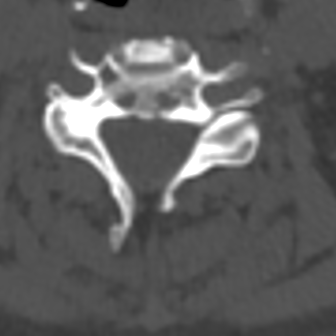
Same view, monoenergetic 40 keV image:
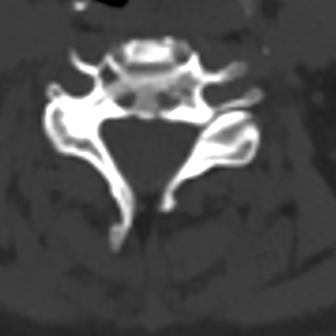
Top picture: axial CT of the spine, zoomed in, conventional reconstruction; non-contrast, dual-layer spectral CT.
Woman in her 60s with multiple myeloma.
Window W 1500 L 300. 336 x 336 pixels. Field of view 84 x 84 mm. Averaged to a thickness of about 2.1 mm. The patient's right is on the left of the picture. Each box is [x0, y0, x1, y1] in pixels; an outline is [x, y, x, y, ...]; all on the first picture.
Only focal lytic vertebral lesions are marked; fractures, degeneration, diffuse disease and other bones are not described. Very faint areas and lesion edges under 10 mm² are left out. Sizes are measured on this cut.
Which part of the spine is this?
Region: cervical spine.
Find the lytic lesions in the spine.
Focal lytic lesion, 0.5 x 0.3 cm, at [117, 92, 135, 106].
Focal lytic lesion, 0.5 x 0.3 cm, at [156, 93, 174, 106].